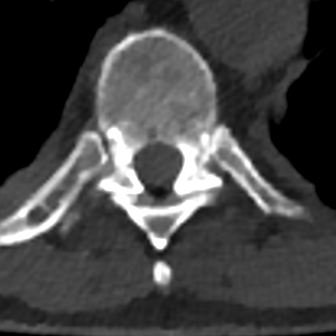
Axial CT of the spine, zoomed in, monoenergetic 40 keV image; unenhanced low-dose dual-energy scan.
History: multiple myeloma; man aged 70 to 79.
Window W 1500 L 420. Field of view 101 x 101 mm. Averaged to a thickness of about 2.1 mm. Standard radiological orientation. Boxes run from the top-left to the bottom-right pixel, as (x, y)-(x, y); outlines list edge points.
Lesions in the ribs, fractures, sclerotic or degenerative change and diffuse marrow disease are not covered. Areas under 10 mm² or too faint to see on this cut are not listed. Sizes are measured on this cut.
The slice lies in the thoracic spine.
Vertebra: (95, 27)-(220, 198).
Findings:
No focal lytic lesion is marked on this image.